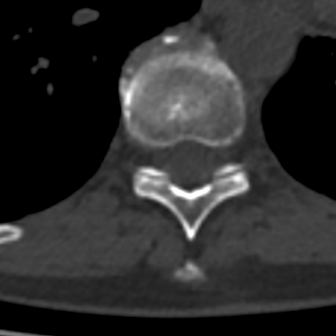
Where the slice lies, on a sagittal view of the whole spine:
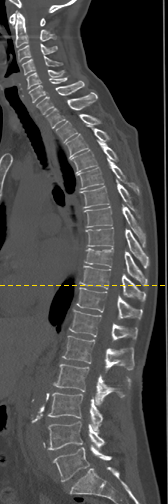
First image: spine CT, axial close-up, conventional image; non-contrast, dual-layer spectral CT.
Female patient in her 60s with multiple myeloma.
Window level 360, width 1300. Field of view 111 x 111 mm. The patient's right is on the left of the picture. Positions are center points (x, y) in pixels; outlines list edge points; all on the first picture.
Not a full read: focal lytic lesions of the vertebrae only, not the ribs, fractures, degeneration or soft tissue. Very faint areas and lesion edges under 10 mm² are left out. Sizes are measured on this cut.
The slice passes through T10.
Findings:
No lytic lesion is recorded on this cut.